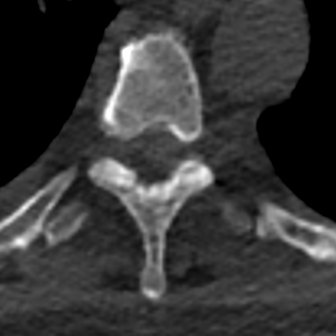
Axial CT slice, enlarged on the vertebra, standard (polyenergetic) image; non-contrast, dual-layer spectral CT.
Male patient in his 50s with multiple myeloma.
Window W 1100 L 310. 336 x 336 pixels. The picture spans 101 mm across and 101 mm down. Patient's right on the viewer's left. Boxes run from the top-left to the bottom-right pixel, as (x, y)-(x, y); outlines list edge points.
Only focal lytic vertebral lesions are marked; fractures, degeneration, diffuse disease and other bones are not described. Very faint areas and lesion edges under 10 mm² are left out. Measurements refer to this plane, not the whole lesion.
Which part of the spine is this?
Region: thoracic spine.
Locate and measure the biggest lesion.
No lytic lesion is recorded on this cut.